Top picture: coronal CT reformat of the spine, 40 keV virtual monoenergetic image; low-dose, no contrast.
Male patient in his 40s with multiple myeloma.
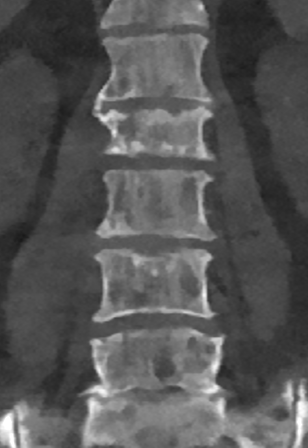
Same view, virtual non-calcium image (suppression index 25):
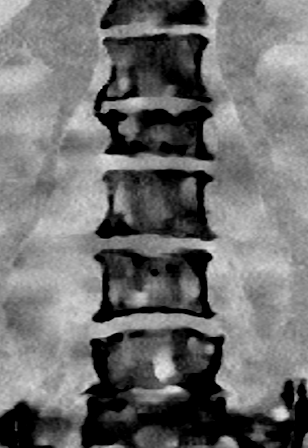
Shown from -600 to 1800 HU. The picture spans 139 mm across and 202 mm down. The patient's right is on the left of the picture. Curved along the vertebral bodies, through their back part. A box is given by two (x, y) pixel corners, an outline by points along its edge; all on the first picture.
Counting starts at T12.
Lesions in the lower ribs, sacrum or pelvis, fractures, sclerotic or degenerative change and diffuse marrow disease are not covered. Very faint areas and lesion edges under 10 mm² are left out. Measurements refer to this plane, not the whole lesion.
The image shows T12 to L5.
Findings:
Lytic lesion, 6 mm, in 2 parts (size of the first), (120, 77)-(129, 88) and (138, 73)-(145, 81). Lytic lesion, 10 mm, at (118, 117)-(136, 139). Lytic lesion, 20 mm, at (114, 182)-(132, 224). Lytic lesion, 12 mm, at (183, 178)-(196, 201). Lytic lesion, 6 mm, at (134, 293)-(147, 304). Lytic lesion, 16 mm, at (181, 266)-(199, 300). 4 mm lytic lesion, at (122, 351)-(130, 360). 16 mm lytic lesion, at (153, 347)-(176, 381). 6 mm lytic lesion, at (187, 338)-(197, 348).
Summary: nine lytic lesions. The largest measures 20 mm.